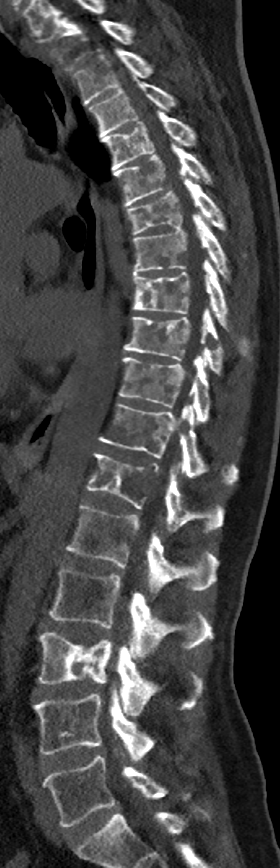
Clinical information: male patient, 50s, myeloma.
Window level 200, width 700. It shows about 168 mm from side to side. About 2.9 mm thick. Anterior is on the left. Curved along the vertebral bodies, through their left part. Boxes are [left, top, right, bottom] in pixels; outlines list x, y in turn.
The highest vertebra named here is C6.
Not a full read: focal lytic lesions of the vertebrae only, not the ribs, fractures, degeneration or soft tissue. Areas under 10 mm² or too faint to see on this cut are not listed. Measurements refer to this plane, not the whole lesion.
Spine CT, sagittal reformat, virtual monoenergetic reconstruction at 80 keV; unenhanced low-dose dual-energy scan.
The image shows C6 to L5.
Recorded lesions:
| Finding | Size | Location |
|---|---|---|
| focal lytic lesion | 53 by 33 mm | seen as 2 separate areas, of which the first was measured, outline [64, 13, 80, 17, 92, 31, 86, 35, 98, 39, 93, 43, 92, 50, 100, 61, 109, 66, 103, 79, 112, 79, 111, 83, 105, 86, 105, 90, 97, 89, 101, 85, 94, 82, 95, 73, 90, 66, 73, 70, 73, 63, 66, 64, 63, 70, 71, 79, 76, 79, 81, 94, 79, 97, 74, 84, 58, 73, 44, 53, 38, 49, 37, 44, 59, 40, 65, 36, 80, 37, 80, 42, 88, 41, 87, 37, 82, 35, 82, 26, 68, 17, 61, 17] and outline [31, 10, 37, 11, 38, 12, 36, 12, 35, 14, 44, 19, 52, 18, 52, 23, 54, 25, 52, 29, 54, 32, 50, 36, 45, 38, 41, 37, 45, 29, 42, 23, 32, 25, 34, 23, 35, 18, 31, 14, 29, 14] |
| focal lytic lesion | 10 by 4 mm | seen as 2 separate areas, of which the first was measured, [120, 143, 131, 156] and [130, 137, 143, 141] |
| focal lytic lesion | 11 by 7 mm | seen as 2 separate areas, of which the first was measured, [140, 163, 157, 174] and [120, 177, 125, 183] |
| focal lytic lesion | 6 by 4 mm | [138, 179, 146, 185] |
| focal lytic lesion | 9 by 5 mm | [136, 209, 148, 218] |
| focal lytic lesion | 11 by 5 mm | seen as 2 separate areas, of which the first was measured, [152, 203, 169, 211] and [154, 215, 167, 222] |
| focal lytic lesion | 10 by 7 mm | [154, 255, 169, 268] |
| focal lytic lesion | 7 by 5 mm | [177, 254, 185, 264] |
| focal lytic lesion | 7 by 4 mm | [143, 291, 150, 301] |
| focal lytic lesion | 8 by 6 mm | [166, 282, 176, 294] |
| focal lytic lesion | 15 by 8 mm | seen as 2 separate areas, of which the first was measured, [145, 323, 166, 342] and [177, 321, 184, 330] |
| focal lytic lesion | 11 by 7 mm | [206, 333, 217, 349] |
| focal lytic lesion | 12 by 7 mm | seen as 3 separate areas, of which the first was measured, [136, 377, 152, 393], [126, 383, 132, 388] and [135, 364, 142, 369] |
| focal lytic lesion | 17 by 8 mm | seen as 2 separate areas, of which the first was measured, [159, 366, 173, 392] and [164, 397, 171, 402] |
| focal lytic lesion | 18 by 10 mm | outline [116, 425, 125, 428, 125, 433, 127, 436, 134, 436, 132, 439, 132, 446, 119, 443, 105, 437, 107, 433, 116, 428] |
| focal lytic lesion | 12 by 8 mm | seen as 2 separate areas, of which the first was measured, [143, 417, 158, 435] and [145, 441, 158, 451] |
| focal lytic lesion | 13 by 7 mm | [94, 472, 112, 487] |
| focal lytic lesion | 25 by 20 mm | outline [146, 467, 153, 467, 153, 471, 158, 474, 152, 477, 147, 486, 148, 490, 144, 492, 144, 496, 138, 501, 132, 499, 121, 491, 122, 477, 124, 469, 128, 470, 127, 474, 129, 475, 135, 470, 140, 471] |
| focal lytic lesion | 10 by 8 mm | [112, 530, 128, 544] |
| focal lytic lesion | 14 by 9 mm | seen as 2 separate areas, of which the first was measured, [72, 663, 91, 679] and [94, 649, 103, 655] |